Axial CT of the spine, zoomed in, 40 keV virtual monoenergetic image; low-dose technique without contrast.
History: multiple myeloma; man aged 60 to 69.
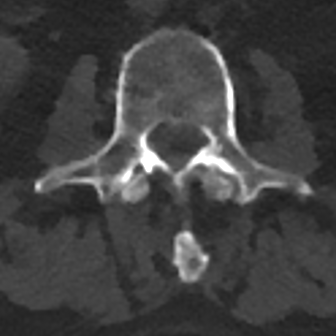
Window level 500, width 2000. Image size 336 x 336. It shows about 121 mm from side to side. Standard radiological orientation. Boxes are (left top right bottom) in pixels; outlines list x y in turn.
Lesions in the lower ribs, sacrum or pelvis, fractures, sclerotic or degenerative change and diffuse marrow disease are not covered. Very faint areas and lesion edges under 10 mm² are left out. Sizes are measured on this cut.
Lumbar spine.
Vertebra: (35 30 311 203).
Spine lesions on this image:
No lytic lesion is recorded on this cut.